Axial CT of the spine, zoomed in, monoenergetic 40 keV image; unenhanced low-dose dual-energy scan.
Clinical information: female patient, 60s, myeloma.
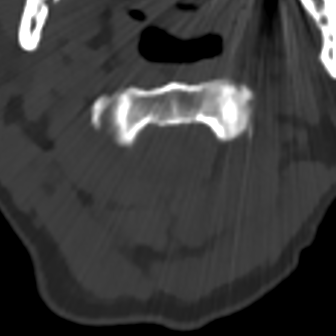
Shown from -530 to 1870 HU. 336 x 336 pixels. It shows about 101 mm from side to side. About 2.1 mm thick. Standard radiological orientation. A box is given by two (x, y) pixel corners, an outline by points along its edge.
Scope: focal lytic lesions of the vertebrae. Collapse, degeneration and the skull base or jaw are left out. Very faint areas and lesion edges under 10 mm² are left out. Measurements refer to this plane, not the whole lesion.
This is C2.
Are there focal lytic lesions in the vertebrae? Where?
No focal lytic lesion is marked on this image.